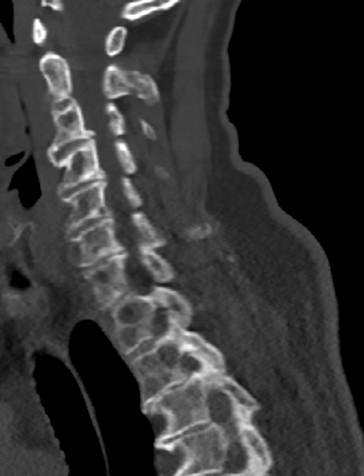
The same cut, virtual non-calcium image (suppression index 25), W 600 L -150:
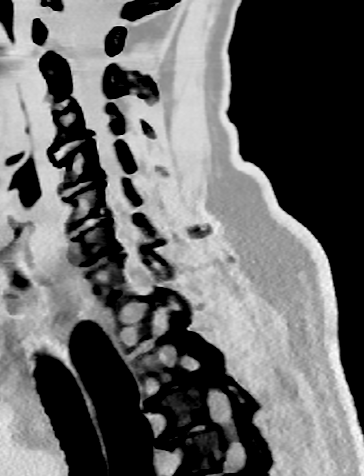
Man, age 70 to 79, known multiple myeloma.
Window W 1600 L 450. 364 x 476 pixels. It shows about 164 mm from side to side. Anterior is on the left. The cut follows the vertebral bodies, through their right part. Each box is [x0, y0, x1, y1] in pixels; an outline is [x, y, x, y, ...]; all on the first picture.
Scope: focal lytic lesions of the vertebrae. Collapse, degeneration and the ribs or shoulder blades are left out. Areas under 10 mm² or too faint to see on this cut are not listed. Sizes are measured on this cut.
First image: sagittal CT reformat of the spine, conventional image; low-dose, no contrast.
Levels shown: C1 to T5.
Spine lesions on this image:
Osteolytic lesion, 6 mm, at [64, 114, 74, 125]. 10 mm osteolytic lesion, at [72, 153, 82, 174]. 10 mm osteolytic lesion, at [77, 198, 87, 218]. Osteolytic lesion, 6 mm, at [97, 271, 108, 282]. 10 mm osteolytic lesion, seen as 2 separate areas, of which the first was measured, [120, 326, 137, 345] and [120, 306, 138, 323]. Osteolytic lesion, 8 mm, at [146, 379, 158, 396]. 10 mm osteolytic lesion, at [158, 346, 176, 366].
Summary: seven osteolytic lesions.